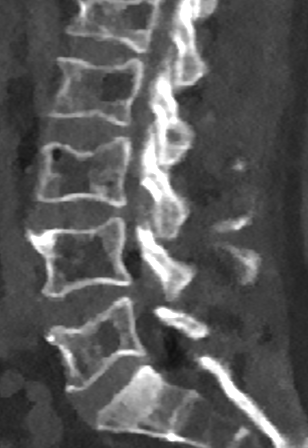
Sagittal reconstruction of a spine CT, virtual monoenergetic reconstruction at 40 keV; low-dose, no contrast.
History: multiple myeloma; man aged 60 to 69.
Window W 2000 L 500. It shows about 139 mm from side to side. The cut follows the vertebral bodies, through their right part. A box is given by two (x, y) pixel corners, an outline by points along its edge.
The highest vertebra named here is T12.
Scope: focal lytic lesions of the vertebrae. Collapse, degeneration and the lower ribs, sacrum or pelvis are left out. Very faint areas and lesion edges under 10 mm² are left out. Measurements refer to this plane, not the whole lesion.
The image shows T12 to L5.
Vertebrae:
T12: (192, 0)-(217, 19); L1: (68, 0)-(206, 87); L2: (51, 57)-(191, 168); L3: (38, 130)-(246, 237); L4: (29, 218)-(258, 298); L5: (47, 298)-(208, 389)
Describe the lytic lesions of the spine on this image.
12 x 7 mm lytic lesion, at (88, 3)-(104, 29).
14 x 12 mm lytic lesion, outline (142, 1) (149, 5) (147, 24) (144, 28) (132, 28) (129, 24) (124, 23) (122, 13) (127, 5) (138, 4).
23 x 14 mm lytic lesion, outline (129, 70) (132, 75) (130, 79) (132, 86) (130, 94) (125, 99) (102, 101) (92, 89) (87, 88) (82, 83) (89, 74) (94, 74) (97, 76) (97, 80) (101, 82) (106, 74) (116, 71) (127, 73).
27 x 21 mm lytic lesion, outline (55, 148) (74, 155) (79, 161) (89, 158) (101, 160) (103, 156) (106, 156) (108, 161) (100, 172) (94, 172) (93, 169) (88, 172) (88, 192) (59, 194) (61, 175) (53, 168) (55, 162) (53, 150).
31 x 21 mm lytic lesion, outline (63, 234) (71, 235) (77, 242) (94, 236) (101, 238) (106, 258) (115, 274) (67, 281) (54, 266) (55, 261) (61, 256) (55, 246) (57, 238).
17 x 12 mm lytic lesion, in 3 parts (size of the first), outline (107, 320) (110, 320) (117, 329) (127, 330) (127, 332) (121, 331) (119, 333) (119, 346) (105, 356) (102, 354) (103, 351) (100, 344) (93, 337) (98, 331) (101, 323), (73, 350)-(86, 372) and (127, 337)-(132, 347).